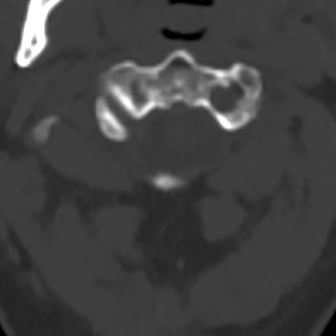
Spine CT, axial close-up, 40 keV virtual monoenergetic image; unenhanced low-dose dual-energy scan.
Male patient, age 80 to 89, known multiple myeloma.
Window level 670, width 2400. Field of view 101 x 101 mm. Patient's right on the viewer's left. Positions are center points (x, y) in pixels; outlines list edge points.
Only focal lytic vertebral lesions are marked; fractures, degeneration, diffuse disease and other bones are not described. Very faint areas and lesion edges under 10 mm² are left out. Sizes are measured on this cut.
Levels in the slice: C1 and C2.
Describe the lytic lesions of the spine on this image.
7 mm focal osteolytic lesion, at center (136, 91). 9 mm focal osteolytic lesion, at center (175, 66).
Summary: two focal osteolytic lesions. Largest: 9 mm.